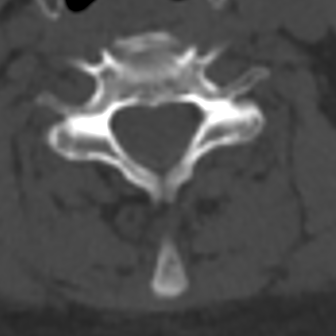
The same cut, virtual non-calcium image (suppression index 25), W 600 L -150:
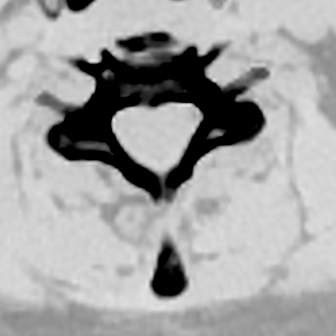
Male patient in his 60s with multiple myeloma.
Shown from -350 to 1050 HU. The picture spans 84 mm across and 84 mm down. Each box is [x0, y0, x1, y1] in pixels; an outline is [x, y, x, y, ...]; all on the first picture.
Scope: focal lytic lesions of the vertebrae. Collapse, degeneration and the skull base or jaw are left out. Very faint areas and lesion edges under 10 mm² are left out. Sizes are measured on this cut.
Top picture: spine CT, axial close-up, conventional image; low-dose technique without contrast.
Region: cervical spine.
Levels in the slice: C6 and C7.
Vertebra: [38, 44, 267, 194].
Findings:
No lytic lesion was outlined on this cut.